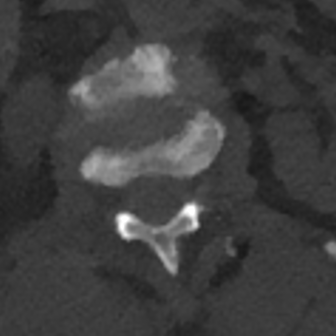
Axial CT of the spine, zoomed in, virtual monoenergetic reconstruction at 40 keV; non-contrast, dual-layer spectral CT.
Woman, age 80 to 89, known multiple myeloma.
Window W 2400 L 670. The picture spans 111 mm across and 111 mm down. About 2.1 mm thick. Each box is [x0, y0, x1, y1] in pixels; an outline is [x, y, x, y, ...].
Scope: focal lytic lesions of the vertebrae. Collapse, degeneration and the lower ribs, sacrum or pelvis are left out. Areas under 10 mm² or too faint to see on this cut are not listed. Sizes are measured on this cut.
The slice lies in the lumbar spine.
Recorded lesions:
No focal lytic lesion is marked on this image.